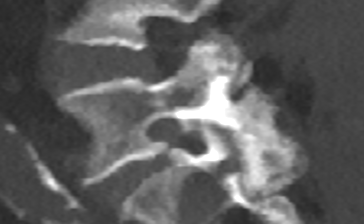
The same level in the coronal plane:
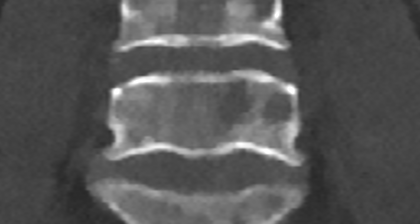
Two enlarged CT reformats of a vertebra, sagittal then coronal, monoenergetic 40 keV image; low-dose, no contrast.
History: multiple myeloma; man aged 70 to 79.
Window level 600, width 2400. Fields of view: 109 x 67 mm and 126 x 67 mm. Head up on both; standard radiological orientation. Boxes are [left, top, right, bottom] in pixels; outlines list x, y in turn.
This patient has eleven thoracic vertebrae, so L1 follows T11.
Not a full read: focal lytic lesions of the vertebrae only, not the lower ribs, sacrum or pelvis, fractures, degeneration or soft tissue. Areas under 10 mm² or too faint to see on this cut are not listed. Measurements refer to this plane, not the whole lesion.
Region: lumbar spine.
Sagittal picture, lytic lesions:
- Partly shown lytic lesion, at [178, 0, 197, 8].
- 1.0 x 0.7 cm lytic lesion, at [123, 94, 154, 122].
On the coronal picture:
Partly shown lytic lesion, at [255, 0, 273, 17].
1.4 x 0.9 cm lytic lesion, at [217, 81, 251, 123].
0.9 x 0.8 cm lytic lesion, at [262, 94, 290, 121].
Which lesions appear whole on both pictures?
Sagittal [123, 94, 154, 122] matches coronal [262, 94, 290, 121]; AP 9 mm, transverse 8 mm, craniocaudal 8 mm.